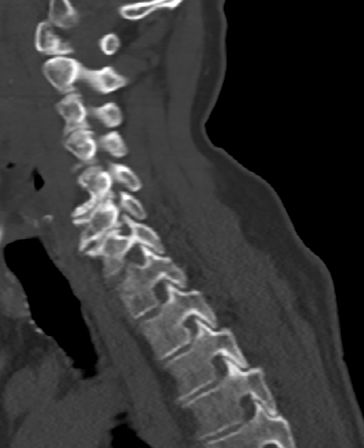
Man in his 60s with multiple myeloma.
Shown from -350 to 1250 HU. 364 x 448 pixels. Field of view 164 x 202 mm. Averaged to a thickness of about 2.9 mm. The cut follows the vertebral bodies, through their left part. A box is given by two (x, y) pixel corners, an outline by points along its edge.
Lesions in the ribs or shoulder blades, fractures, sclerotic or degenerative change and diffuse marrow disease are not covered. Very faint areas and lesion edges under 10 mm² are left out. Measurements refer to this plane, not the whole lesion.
Sagittal CT reformat of the spine, conventional image; unenhanced low-dose dual-energy scan.
Vertebrae in view: C1 to T5.
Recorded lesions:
No focal lytic lesion is marked on this image.